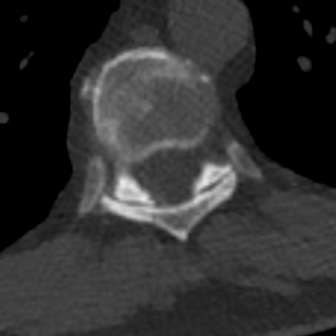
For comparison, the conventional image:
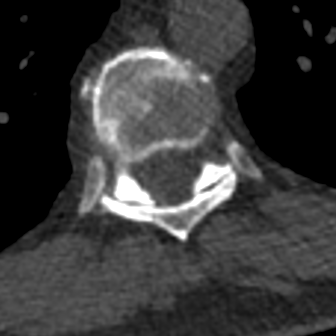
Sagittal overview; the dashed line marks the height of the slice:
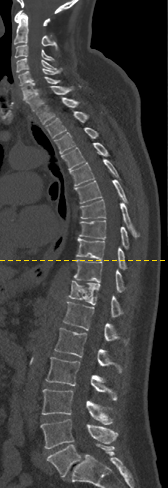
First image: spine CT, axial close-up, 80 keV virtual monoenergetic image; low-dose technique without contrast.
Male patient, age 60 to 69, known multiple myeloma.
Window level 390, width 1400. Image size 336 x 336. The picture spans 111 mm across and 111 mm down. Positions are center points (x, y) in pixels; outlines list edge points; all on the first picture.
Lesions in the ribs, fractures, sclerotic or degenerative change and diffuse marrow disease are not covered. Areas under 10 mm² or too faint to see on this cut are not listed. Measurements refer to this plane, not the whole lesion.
Levels in the slice: T9 and T10.
Spine lesions on this image:
No lytic lesion was outlined on this cut.